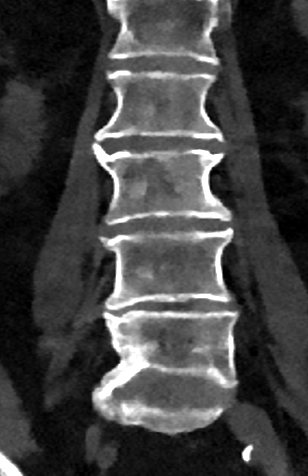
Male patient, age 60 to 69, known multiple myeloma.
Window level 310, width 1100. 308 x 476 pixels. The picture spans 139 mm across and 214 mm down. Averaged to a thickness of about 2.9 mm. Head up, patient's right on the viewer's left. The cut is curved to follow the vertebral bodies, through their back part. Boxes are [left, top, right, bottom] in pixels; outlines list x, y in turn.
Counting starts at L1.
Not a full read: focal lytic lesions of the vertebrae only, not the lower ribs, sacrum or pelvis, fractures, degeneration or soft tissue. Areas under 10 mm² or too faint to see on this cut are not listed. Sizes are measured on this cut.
Coronal reconstruction of a spine CT, monoenergetic 40 keV image; low-dose technique without contrast.
Levels shown: L1 to L5.
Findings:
Partly visible lytic lesion, outline [128, 0, 159, 0, 161, 5, 164, 0, 206, 0, 211, 15, 204, 16, 200, 39, 193, 41, 192, 50, 183, 44, 173, 43, 171, 46, 169, 41, 167, 46, 154, 42, 144, 44, 134, 38, 135, 30, 127, 27, 131, 12, 131, 8, 127, 8].
Summary: one lytic lesion.